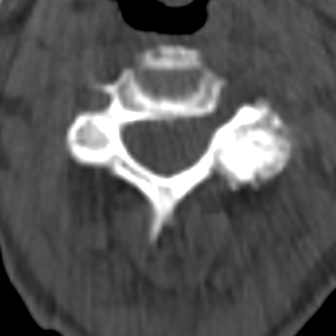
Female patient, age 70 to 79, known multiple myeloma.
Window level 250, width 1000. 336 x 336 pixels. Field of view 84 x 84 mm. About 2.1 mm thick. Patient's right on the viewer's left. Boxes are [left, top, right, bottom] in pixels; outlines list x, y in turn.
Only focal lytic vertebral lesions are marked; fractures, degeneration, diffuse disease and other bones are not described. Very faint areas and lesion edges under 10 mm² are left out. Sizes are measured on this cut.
Axial CT slice, enlarged on the vertebra, conventional image; low-dose technique without contrast.
Cervical spine.
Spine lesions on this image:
No lytic lesion was outlined on this cut.